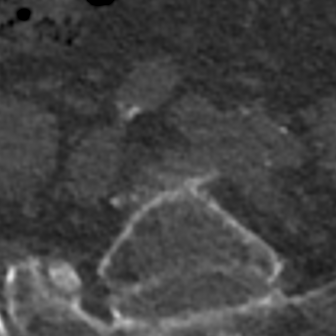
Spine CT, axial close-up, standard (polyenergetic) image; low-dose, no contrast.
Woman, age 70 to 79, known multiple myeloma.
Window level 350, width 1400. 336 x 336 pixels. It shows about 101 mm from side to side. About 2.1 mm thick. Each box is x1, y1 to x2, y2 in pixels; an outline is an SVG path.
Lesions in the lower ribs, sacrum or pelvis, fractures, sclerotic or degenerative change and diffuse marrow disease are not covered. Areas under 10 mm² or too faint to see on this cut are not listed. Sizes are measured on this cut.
Lumbar spine.
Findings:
10 mm focal lytic lesion, at x1=113 y1=246 x2=140 y2=277; attenuation near -20 HU.